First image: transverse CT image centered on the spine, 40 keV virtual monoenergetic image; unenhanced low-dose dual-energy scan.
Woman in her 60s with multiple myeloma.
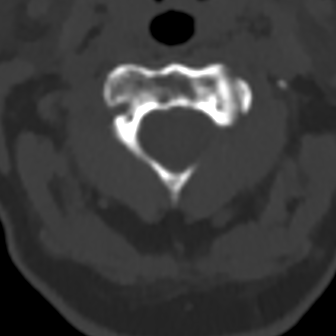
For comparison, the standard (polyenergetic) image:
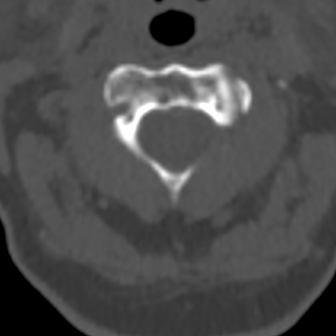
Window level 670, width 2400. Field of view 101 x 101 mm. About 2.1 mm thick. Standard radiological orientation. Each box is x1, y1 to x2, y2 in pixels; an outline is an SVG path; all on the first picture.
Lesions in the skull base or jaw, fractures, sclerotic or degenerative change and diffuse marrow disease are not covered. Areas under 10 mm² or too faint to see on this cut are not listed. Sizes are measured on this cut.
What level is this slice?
Level: C2.
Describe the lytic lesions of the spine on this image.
Focal lytic lesion, 12 x 5 mm, at x1=152 y1=74 x2=189 y2=92.